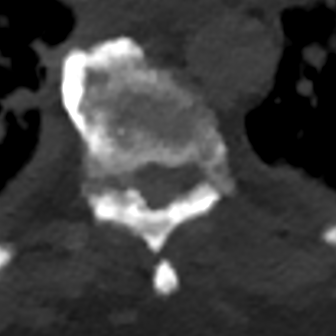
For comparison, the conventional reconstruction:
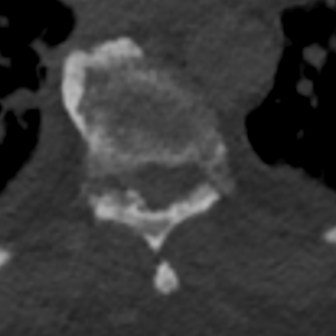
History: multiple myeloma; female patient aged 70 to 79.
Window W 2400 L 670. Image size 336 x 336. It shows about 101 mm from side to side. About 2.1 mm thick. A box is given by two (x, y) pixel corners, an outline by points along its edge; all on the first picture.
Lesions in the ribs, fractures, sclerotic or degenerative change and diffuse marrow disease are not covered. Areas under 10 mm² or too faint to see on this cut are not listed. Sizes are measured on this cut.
First image: transverse CT image centered on the spine, monoenergetic 40 keV image; low-dose, no contrast.
Thoracic spine.
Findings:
No lytic lesion is recorded on this cut.